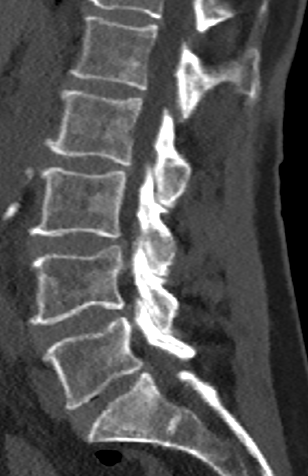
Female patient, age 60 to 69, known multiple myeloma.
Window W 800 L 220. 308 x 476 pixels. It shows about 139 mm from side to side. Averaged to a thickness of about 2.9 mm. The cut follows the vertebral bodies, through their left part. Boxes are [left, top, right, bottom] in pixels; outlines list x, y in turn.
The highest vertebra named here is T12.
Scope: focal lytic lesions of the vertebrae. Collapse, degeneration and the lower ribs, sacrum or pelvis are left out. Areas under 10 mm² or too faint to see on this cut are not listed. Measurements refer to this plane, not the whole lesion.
Spine CT, sagittal reformat, 80 keV virtual monoenergetic image; low-dose technique without contrast.
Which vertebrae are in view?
Levels shown: T12 to L5.
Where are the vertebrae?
T12: [91, 0, 230, 31]; L1: [71, 17, 259, 118]; L2: [47, 91, 189, 206]; L3: [30, 167, 174, 275]; L4: [30, 240, 178, 332]; L5: [45, 302, 194, 407]
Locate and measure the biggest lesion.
18 x 6 mm focal osteolytic lesion, outline [53, 271, 59, 271, 61, 275, 66, 278, 79, 278, 87, 286, 84, 289, 80, 289, 78, 288, 78, 284, 74, 288, 60, 285, 60, 279, 51, 274].
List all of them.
- 8 x 6 mm focal osteolytic lesion, in 3 parts (size of the first), [85, 183, 102, 195], [90, 217, 102, 223] and [80, 200, 87, 208].
- 18 x 6 mm focal osteolytic lesion, outline [53, 271, 59, 271, 61, 275, 66, 278, 79, 278, 87, 286, 84, 289, 80, 289, 78, 288, 78, 284, 74, 288, 60, 285, 60, 279, 51, 274].